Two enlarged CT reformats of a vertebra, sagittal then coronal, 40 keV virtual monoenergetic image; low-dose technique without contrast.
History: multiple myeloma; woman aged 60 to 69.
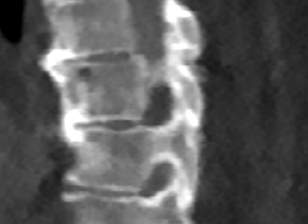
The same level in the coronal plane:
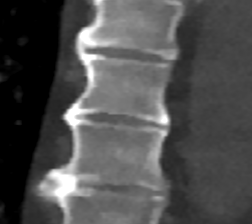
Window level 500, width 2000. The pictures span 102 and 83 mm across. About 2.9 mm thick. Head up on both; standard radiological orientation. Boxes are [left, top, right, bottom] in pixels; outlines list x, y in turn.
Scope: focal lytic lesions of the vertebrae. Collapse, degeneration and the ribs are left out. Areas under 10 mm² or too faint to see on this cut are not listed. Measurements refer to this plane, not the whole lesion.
Region: thoracic spine.
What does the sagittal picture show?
12 x 6 mm focal osteolytic lesion, at [111, 138, 140, 162].
Partly shown focal osteolytic lesion, at [102, 213, 123, 223].
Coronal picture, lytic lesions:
Partly shown focal osteolytic lesion, at [140, 213, 150, 223].